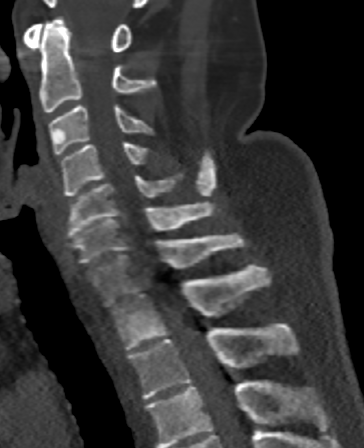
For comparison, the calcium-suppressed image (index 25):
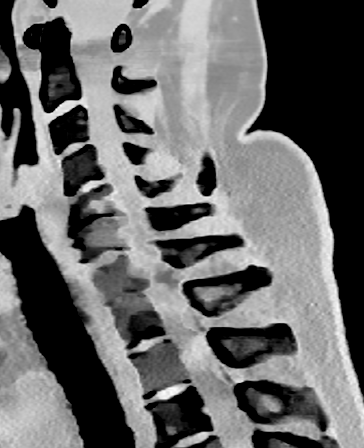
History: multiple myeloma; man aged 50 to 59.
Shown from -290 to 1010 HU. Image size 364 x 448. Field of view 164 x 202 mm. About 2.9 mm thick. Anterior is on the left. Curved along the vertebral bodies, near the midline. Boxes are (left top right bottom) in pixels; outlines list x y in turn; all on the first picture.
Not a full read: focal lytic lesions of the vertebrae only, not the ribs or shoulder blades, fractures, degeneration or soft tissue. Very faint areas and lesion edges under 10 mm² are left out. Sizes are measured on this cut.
First image: sagittal reconstruction of a spine CT, conventional image; low-dose, no contrast.
Vertebrae in view: C1 to T4.
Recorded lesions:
Focal osteolytic lesion, 8 mm, at (88 201 104 211). 6 mm focal osteolytic lesion, at (166 424 175 435).
Summary: two focal osteolytic lesions. The largest measures 8 mm.